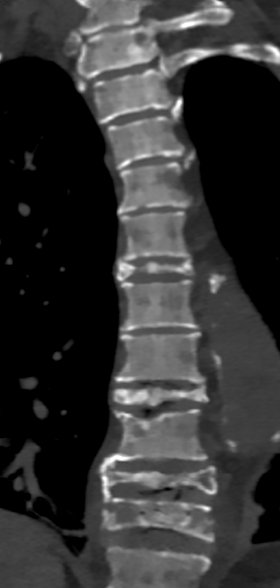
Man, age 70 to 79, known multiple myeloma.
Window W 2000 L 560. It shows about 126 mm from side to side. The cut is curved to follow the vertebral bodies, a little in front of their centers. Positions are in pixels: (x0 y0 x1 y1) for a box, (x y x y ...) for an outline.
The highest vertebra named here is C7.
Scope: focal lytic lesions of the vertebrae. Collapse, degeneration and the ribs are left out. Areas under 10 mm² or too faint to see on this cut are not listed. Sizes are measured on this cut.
Coronal reconstruction of a spine CT, virtual monoenergetic reconstruction at 40 keV; unenhanced low-dose dual-energy scan.
The image shows C7 to L1.
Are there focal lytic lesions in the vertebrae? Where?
Lytic lesion, 6 mm, at (135 32 146 44). 4 mm lytic lesion, at (131 183 140 190). 11 mm lytic lesion, at (156 170 179 187). Lytic lesion, 7 mm, at (130 228 142 241). 6 mm lytic lesion, at (135 426 145 436). Lytic lesion, 7 mm, at (198 473 213 486). 9 mm lytic lesion, at (187 509 203 527). 6 mm lytic lesion, at (141 572 153 583). Partly visible lytic lesion, at (163 571 196 587).
Summary: nine lytic lesions.